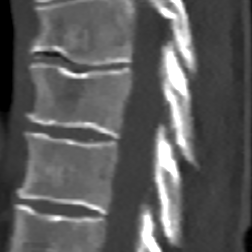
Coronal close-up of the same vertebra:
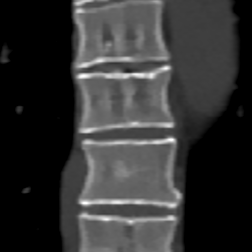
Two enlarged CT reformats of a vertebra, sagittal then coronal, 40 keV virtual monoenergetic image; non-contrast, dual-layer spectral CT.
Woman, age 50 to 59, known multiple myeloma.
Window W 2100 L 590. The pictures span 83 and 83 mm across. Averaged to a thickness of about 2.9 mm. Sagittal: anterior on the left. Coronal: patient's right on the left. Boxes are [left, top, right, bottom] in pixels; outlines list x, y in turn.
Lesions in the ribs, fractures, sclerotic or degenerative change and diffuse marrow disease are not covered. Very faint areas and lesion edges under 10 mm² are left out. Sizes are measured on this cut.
Thoracic spine.
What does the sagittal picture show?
Osteolytic lesion, 11 by 7 mm, at [55, 79, 83, 105]. Partly shown osteolytic lesion, at [26, 237, 49, 251].
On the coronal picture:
6 by 2 mm osteolytic lesion, at [103, 24, 110, 42]. Osteolytic lesion, 4 by 3 mm, at [126, 28, 134, 39]. 10 by 4 mm osteolytic lesion, at [111, 83, 122, 112]. 8 by 4 mm osteolytic lesion, at [135, 79, 148, 102].
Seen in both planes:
Sagittal [55, 79, 83, 105] matches coronal [135, 79, 148, 102]; AP 9 mm, transverse 4 mm, craniocaudal 9 mm.